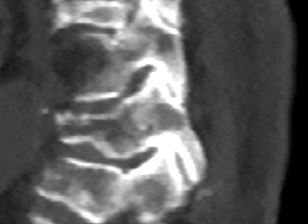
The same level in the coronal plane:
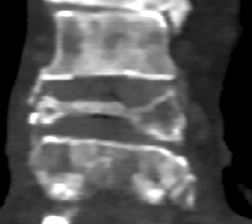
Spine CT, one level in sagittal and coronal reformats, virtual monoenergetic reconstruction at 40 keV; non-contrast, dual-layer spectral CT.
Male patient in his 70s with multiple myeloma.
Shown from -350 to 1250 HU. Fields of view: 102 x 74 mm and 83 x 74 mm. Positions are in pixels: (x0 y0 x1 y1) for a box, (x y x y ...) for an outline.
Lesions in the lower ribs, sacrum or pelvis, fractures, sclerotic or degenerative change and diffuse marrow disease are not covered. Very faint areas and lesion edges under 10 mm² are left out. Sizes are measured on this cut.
The pictures show the thoracic spine.
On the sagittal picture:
24 by 10 mm focal osteolytic lesion, outline (126 110 130 113 130 125 127 128 132 135 130 138 111 142 105 140 101 130 87 134 62 135 60 133 60 128 71 121 77 125 87 125 90 120 94 119 120 119).
18 by 11 mm focal osteolytic lesion, outline (61 169 104 171 106 178 101 180 104 189 103 203 97 204 93 194 78 180 70 180 64 189 55 189 54 187 60 183).
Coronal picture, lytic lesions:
12 by 5 mm focal osteolytic lesion, at (63 20 79 55).
11 by 8 mm focal osteolytic lesion, at (143 102 174 126).
11 by 7 mm focal osteolytic lesion, at (48 146 71 174).
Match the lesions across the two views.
Sagittal (60 110 132 142) matches coronal (143 102 174 126); AP 24 mm, transverse 10 mm, craniocaudal 11 mm.